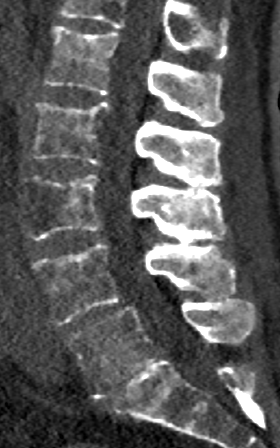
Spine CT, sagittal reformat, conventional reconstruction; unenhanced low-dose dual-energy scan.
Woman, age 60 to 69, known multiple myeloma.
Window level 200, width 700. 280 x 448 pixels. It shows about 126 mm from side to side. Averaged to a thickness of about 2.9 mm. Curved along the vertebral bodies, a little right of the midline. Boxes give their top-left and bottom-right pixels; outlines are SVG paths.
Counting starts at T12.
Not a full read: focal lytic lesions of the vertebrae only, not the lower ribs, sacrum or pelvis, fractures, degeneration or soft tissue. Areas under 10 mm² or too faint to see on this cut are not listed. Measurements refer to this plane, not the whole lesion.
The image shows T12 to L5.
Vertebrae:
T12: x1=61 y1=0 x2=228 y2=57
L1: x1=44 y1=25 x2=223 y2=126
L2: x1=31 y1=103 x2=221 y2=187
L3: x1=25 y1=175 x2=223 y2=243
L4: x1=33 y1=243 x2=234 y2=324
L5: x1=70 y1=299 x2=254 y2=382
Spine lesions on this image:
- Partly shown focal osteolytic lesion, at x1=102 y1=0 x2=121 y2=18.
- 12 mm focal osteolytic lesion, at x1=170 y1=16 x2=191 y2=40.
- 26 mm focal osteolytic lesion, in 3 parts (size of the first), outline M25 183H35L38 186L50 187L54 190L69 189L67 193L62 195L64 202L56 213V220L60 225L34 233L29 214L31 209L29 191Z, x1=79 y1=191 x2=89 y2=203 and x1=81 y1=211 x2=90 y2=220.
- 10 mm focal osteolytic lesion, at x1=40 y1=264 x2=56 y2=284.
- 12 mm focal osteolytic lesion, in 2 parts (size of the first), x1=84 y1=254 x2=106 y2=276 and x1=99 y1=278 x2=111 y2=297.
- 5 mm focal osteolytic lesion, at x1=190 y1=265 x2=197 y2=275.
- 8 mm focal osteolytic lesion, at x1=123 y1=318 x2=134 y2=333.